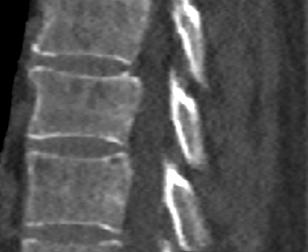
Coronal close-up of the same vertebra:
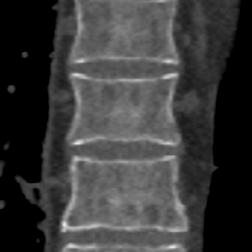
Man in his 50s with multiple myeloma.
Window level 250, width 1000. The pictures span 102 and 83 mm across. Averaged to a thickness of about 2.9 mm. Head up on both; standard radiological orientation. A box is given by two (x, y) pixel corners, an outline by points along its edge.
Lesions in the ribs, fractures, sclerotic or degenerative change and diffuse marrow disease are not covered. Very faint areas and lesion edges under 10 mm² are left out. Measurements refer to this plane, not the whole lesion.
Sagittal and coronal CT close-ups of one vertebra, conventional image; low-dose, no contrast.
Thoracic spine.
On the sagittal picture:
6 x 4 mm lytic lesion, at (75, 38)-(94, 51). 5 x 3 mm lytic lesion, at (70, 79)-(80, 92). 10 x 6 mm lytic lesion, at (87, 82)-(109, 108). 6 x 6 mm lytic lesion, at (34, 158)-(51, 177).
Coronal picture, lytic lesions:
5 x 4 mm lytic lesion, at (84, 12)-(97, 26). Lytic lesion, 6 x 4 mm, at (101, 84)-(115, 99). 6 x 5 mm lytic lesion, at (152, 77)-(168, 94). Lytic lesion, 6 x 4 mm, at (146, 205)-(159, 222).
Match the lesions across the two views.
The lesion at (87, 82)-(109, 108) (sagittal) is the one at (101, 84)-(115, 99) (coronal): 7 mm front to back, 5 mm side to side, 9 mm tall.